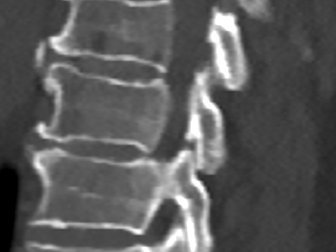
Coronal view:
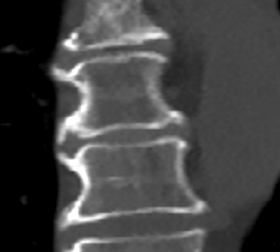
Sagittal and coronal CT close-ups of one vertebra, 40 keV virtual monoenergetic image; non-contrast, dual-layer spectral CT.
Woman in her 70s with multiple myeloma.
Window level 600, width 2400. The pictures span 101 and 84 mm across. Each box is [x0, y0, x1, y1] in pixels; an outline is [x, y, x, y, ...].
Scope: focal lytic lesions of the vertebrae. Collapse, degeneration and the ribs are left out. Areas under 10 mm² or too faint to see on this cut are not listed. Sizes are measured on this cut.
Region: thoracic spine.
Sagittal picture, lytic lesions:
Focal osteolytic lesion, 5 mm, at [92, 33, 106, 50]. 9 mm focal osteolytic lesion, at [61, 108, 82, 135]. Focal osteolytic lesion, 8 mm, at [64, 82, 84, 100].
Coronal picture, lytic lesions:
Focal osteolytic lesion, 16 mm, outline [130, 59, 139, 65, 137, 82, 129, 86, 123, 80, 113, 93, 110, 87, 107, 89, 91, 85, 90, 78, 98, 69, 104, 74, 107, 72, 113, 75, 119, 65]. 18 mm focal osteolytic lesion, at [97, 96, 154, 124]. 6 mm focal osteolytic lesion, at [147, 149, 157, 169].
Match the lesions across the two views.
The lesion at [61, 108, 82, 135] (sagittal) is the one at [97, 96, 154, 124] (coronal): 6 mm front to back, 17 mm side to side, 8 mm tall.
Sagittal [64, 82, 84, 100] matches coronal [90, 59, 139, 93]; AP 6 mm, transverse 15 mm, craniocaudal 10 mm.